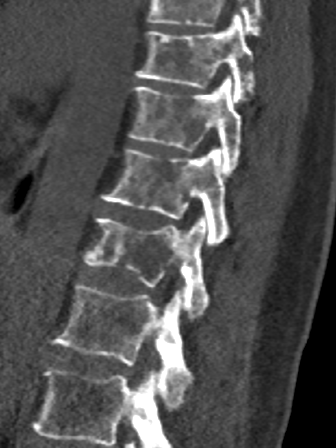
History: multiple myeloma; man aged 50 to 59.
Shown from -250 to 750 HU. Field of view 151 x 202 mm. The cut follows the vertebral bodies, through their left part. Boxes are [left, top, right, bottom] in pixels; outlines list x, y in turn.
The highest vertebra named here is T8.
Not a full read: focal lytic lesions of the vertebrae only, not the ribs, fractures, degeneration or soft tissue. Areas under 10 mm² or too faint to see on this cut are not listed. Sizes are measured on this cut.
Sagittal CT reformat of the spine, standard (polyenergetic) image; unenhanced low-dose dual-energy scan.
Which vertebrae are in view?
The image shows T8 to L2.
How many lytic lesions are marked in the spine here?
Nine focal osteolytic lesions.
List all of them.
- Focal osteolytic lesion, 17 by 14 mm, at [155, 39, 192, 70].
- Focal osteolytic lesion, 8 by 6 mm, at [238, 55, 252, 72].
- Focal osteolytic lesion, 10 by 4 mm, at [155, 97, 165, 118].
- Focal osteolytic lesion, 23 by 14 mm, outline [180, 97, 191, 97, 193, 99, 194, 105, 191, 106, 188, 111, 191, 118, 206, 118, 200, 135, 188, 146, 184, 145, 186, 135, 182, 129, 183, 123, 175, 120, 173, 100].
- Focal osteolytic lesion, 6 by 4 mm, at [129, 193, 141, 204].
- Focal osteolytic lesion, 17 by 12 mm, at [150, 159, 184, 185].
- Focal osteolytic lesion, 9 by 5 mm, at [102, 241, 113, 260].
- Focal osteolytic lesion, 24 by 19 mm, outline [132, 232, 137, 233, 134, 239, 140, 241, 143, 241, 148, 235, 155, 235, 165, 243, 170, 251, 166, 258, 167, 262, 161, 263, 156, 274, 151, 278, 143, 276, 133, 264, 118, 262, 125, 254, 123, 245, 125, 235].
- Focal osteolytic lesion, 14 by 7 mm, at [112, 315, 137, 334].